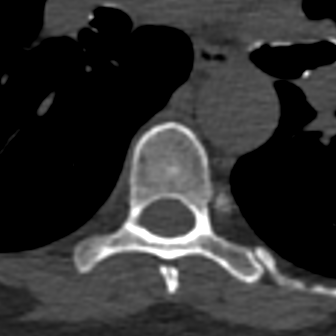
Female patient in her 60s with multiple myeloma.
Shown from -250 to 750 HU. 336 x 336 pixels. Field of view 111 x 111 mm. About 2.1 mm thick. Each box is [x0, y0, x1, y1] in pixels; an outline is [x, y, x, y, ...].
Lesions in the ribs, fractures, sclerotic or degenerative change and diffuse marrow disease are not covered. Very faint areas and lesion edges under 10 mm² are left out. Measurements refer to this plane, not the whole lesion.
Transverse CT image centered on the spine, conventional image; low-dose technique without contrast.
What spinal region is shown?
Thoracic spine.
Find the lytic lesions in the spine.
No focal lytic lesion is marked on this image.